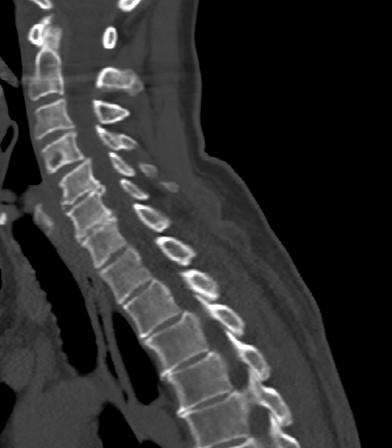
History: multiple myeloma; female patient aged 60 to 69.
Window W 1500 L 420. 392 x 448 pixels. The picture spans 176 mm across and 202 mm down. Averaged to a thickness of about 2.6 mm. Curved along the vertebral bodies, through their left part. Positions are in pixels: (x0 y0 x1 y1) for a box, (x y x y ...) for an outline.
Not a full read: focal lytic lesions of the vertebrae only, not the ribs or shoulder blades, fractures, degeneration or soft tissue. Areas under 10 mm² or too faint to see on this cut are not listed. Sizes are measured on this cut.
Sagittal CT reformat of the spine, conventional image; unenhanced low-dose dual-energy scan.
Vertebrae in view: C1 to T6.
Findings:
Lytic lesion, 5 by 3 mm, at (53 153 60 163).
In all, one lytic lesion on this image.